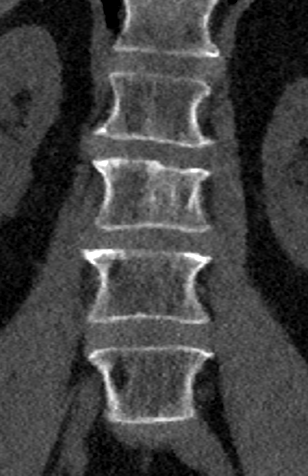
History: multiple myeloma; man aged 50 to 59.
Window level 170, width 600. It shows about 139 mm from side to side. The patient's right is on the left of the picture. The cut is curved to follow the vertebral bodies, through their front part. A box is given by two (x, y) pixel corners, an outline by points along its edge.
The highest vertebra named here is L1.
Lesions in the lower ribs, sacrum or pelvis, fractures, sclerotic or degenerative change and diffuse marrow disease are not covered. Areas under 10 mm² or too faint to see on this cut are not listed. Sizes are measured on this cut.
Coronal reconstruction of a spine CT, virtual monoenergetic reconstruction at 80 keV; low-dose, no contrast.
Vertebrae in view: L1 to L5.
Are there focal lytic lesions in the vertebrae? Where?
20 by 11 mm focal lytic lesion, at (121, 88)-(146, 132). 5 by 3 mm focal lytic lesion, at (182, 191)-(188, 201). 17 by 9 mm focal lytic lesion, at (111, 356)-(133, 391).
In all, three focal lytic lesions on this image. Largest: 20 by 11 mm.